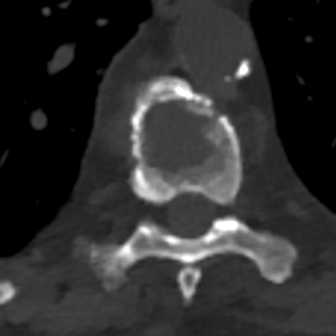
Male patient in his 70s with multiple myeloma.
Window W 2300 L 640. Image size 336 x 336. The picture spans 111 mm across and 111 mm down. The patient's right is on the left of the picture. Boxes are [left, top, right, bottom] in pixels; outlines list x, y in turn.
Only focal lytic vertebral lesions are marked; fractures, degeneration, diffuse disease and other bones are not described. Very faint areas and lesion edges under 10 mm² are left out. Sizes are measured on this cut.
Spine CT, axial close-up, monoenergetic 40 keV image; low-dose, no contrast.
Thoracic spine.
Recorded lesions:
- 26 x 23 mm lytic lesion, outline [169, 100, 181, 100, 187, 111, 208, 118, 200, 130, 206, 142, 214, 145, 212, 153, 201, 164, 181, 167, 174, 173, 151, 166, 143, 145, 147, 133, 145, 115, 152, 106].